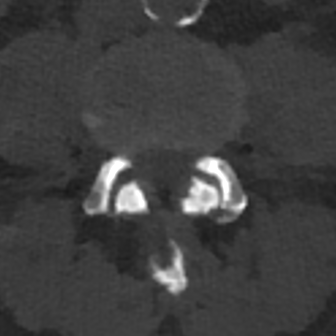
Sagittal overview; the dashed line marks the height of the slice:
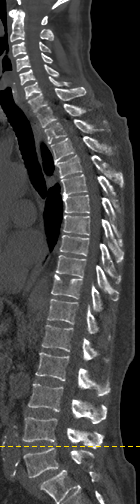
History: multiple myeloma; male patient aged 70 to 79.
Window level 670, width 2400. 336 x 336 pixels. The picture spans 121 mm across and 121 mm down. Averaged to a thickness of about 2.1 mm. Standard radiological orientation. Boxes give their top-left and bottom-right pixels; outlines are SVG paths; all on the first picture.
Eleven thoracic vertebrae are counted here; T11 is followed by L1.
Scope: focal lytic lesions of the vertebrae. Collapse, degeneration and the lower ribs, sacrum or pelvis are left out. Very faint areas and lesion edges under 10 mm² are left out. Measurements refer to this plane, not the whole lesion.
First image: axial CT of the spine, zoomed in, virtual monoenergetic reconstruction at 40 keV; low-dose, no contrast.
Levels in the slice: L4 and L5.
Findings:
No lytic lesion is recorded on this cut.